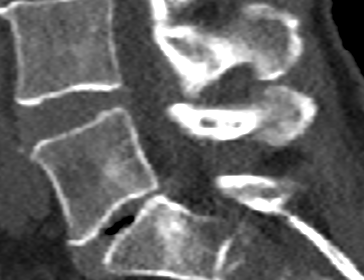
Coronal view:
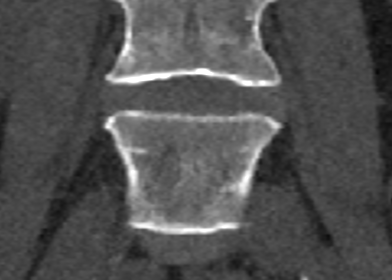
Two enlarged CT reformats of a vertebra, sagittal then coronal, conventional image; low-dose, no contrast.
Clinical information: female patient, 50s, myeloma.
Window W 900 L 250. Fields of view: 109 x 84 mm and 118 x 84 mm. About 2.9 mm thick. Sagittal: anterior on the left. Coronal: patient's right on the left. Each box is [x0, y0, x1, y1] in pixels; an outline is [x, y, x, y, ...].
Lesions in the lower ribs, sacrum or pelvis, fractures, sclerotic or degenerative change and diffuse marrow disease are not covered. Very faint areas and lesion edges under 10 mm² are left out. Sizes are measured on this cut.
The pictures show the lumbar spine.
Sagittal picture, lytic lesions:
[{"label": "focal osteolytic lesion", "size": "13 by 10 mm", "location": "[58, 157, 98, 197]", "density": "mean about 70 HU"}]
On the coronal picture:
[{"label": "focal osteolytic lesion", "size": "7 by 5 mm", "location": "[229, 15, 251, 38]"},
{"label": "focal osteolytic lesion", "size": "11 by 10 mm", "location": "[139, 145, 173, 180]", "density": "mean about 90 HU"}]
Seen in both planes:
Sagittal [58, 157, 98, 197] matches coronal [139, 145, 173, 180]; AP 12 mm, transverse 10 mm, craniocaudal 12 mm.